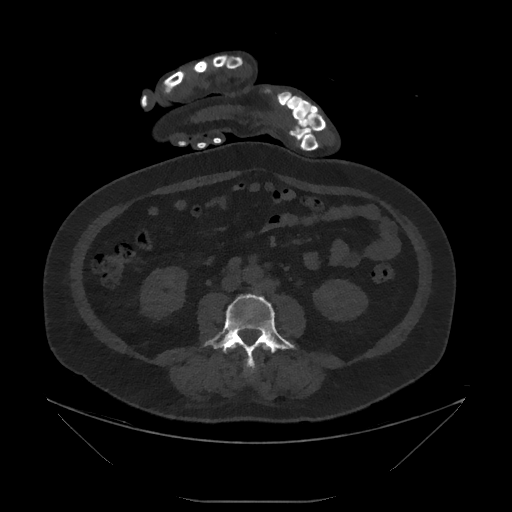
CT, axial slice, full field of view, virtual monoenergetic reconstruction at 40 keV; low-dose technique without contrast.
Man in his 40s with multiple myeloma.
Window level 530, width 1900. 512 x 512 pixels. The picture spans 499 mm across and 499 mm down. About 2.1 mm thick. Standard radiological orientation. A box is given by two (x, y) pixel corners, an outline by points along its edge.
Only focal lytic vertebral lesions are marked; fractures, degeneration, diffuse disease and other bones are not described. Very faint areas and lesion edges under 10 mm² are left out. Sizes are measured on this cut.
Lumbar spine.
The vertebra's cross-section is at (204, 294)-(293, 364).
Findings:
No lytic lesion was outlined on this cut.